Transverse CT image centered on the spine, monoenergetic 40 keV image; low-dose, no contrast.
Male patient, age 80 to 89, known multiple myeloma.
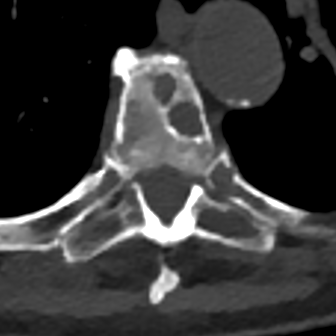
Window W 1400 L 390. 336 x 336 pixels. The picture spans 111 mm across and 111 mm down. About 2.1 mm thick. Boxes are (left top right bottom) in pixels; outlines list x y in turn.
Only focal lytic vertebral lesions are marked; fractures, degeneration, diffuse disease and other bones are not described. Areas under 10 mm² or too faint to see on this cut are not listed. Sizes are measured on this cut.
Thoracic spine.
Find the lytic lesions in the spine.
Lytic lesion, 13 by 10 mm, seen as 2 separate areas, of which the first was measured, outline (182 102 196 107 202 125 200 134 191 137 180 134 170 123 167 113) and outline (165 73 175 80 175 88 168 102 162 104 154 93 155 79). Lytic lesion, 20 by 8 mm, outline (204 209 215 209 219 212 239 215 257 231 246 238 230 238 219 232 211 232 197 224 200 213).
In all, two lytic lesions on this image. Largest: 20 by 8 mm.